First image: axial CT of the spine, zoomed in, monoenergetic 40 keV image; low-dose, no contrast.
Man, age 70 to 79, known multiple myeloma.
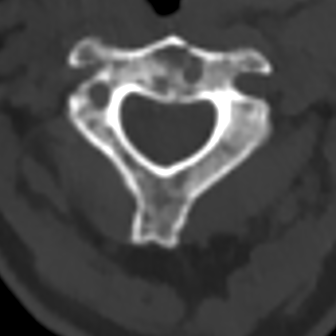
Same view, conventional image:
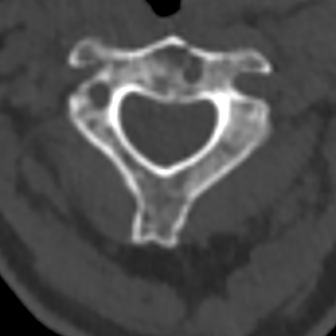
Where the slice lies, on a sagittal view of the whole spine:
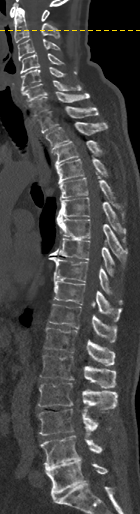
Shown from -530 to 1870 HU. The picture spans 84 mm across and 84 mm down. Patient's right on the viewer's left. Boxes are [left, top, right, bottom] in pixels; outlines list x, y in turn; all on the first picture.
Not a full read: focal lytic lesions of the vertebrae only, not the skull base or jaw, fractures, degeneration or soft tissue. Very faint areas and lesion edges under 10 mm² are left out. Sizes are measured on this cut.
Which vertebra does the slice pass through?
Level: C2.
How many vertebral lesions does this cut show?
Two focal lytic lesions.
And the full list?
Focal lytic lesion, 6 x 5 mm, at [90, 84, 108, 106].
Focal lytic lesion, 13 x 6 mm, outline [172, 46, 185, 49, 189, 56, 201, 61, 202, 73, 193, 82, 184, 78, 180, 67, 156, 57, 158, 49].